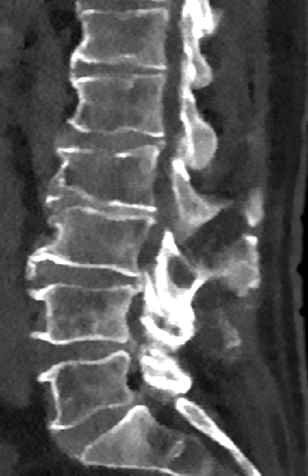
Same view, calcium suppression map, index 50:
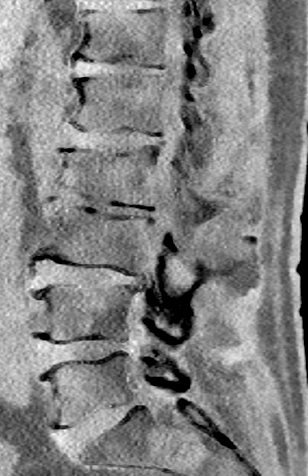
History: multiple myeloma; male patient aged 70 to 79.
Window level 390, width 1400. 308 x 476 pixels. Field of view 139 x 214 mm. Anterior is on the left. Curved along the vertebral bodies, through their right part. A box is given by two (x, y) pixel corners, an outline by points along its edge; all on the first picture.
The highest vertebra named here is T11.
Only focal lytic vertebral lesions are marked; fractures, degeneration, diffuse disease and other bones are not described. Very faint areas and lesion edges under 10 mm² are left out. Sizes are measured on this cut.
First image: sagittal CT reformat of the spine, 40 keV virtual monoenergetic image; low-dose technique without contrast.
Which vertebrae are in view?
Vertebrae in view: T11 to L5.
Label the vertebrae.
T11: (155, 0)-(214, 30)
T12: (70, 0)-(212, 86)
L1: (68, 68)-(217, 168)
L2: (47, 145)-(262, 230)
L3: (29, 207)-(258, 318)
L4: (29, 273)-(239, 358)
L5: (38, 352)-(191, 428)
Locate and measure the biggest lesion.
14 by 10 mm osteolytic lesion, at (57, 368)-(78, 397).
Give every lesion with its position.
8 by 4 mm osteolytic lesion, at (65, 169)-(74, 185).
12 by 9 mm osteolytic lesion, at (171, 262)-(193, 284).
14 by 10 mm osteolytic lesion, at (57, 368)-(78, 397).